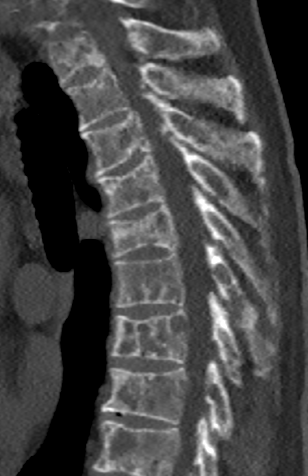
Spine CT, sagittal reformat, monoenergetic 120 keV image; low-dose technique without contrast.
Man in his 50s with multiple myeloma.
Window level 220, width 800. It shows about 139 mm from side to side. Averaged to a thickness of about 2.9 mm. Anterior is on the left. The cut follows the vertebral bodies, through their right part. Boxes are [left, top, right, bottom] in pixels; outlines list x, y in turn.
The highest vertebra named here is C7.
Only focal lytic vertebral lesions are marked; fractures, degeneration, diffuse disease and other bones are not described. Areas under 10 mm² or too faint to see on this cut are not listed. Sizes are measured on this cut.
Levels shown: C7 to T10.
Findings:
0.9 x 0.5 cm focal lytic lesion, seen as 3 separate areas, of which the first was measured, [42, 10, 61, 20], [38, 0, 53, 6] and [9, 0, 29, 2]. 0.6 x 0.4 cm focal lytic lesion, seen as 2 separate areas, of which the first was measured, [53, 43, 65, 52] and [79, 45, 88, 52]. 1.3 x 0.6 cm focal lytic lesion, at [99, 138, 113, 165]. Focal lytic lesion, 1.0 x 0.6 cm, at [118, 128, 132, 148]. Focal lytic lesion, 1.6 x 1.2 cm, outline [124, 179, 131, 179, 134, 187, 148, 191, 146, 200, 125, 202, 121, 208, 117, 207, 117, 204, 125, 201, 120, 197, 122, 192, 118, 189, 122, 187]. Focal lytic lesion, 0.5 x 0.3 cm, at [157, 213, 163, 224]. 0.6 x 0.5 cm focal lytic lesion, at [132, 287, 143, 300]. 0.7 x 0.3 cm focal lytic lesion, at [149, 287, 158, 299]. 1.8 x 1.0 cm focal lytic lesion, seen as 3 separate areas, of which the first was measured, outline [140, 324, 145, 324, 150, 329, 145, 339, 152, 340, 157, 346, 164, 348, 164, 355, 158, 355, 155, 351, 149, 351, 145, 355, 142, 354, 146, 340, 140, 338, 140, 333, 138, 331, 138, 325], [120, 339, 134, 353] and [125, 323, 132, 333]. 0.9 x 0.4 cm focal lytic lesion, at [157, 322, 165, 341]. 0.8 x 0.7 cm focal lytic lesion, at [170, 316, 187, 331]. 1.1 x 0.6 cm focal lytic lesion, seen as 2 separate areas, of which the first was measured, [118, 386, 137, 408] and [148, 400, 154, 412]. 1.5 x 1.1 cm focal lytic lesion, at [110, 429, 135, 459].
Total: 13 focal lytic lesions. The largest measures 1.8 x 1.0 cm.